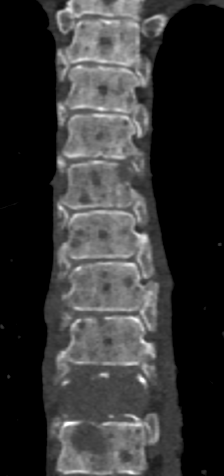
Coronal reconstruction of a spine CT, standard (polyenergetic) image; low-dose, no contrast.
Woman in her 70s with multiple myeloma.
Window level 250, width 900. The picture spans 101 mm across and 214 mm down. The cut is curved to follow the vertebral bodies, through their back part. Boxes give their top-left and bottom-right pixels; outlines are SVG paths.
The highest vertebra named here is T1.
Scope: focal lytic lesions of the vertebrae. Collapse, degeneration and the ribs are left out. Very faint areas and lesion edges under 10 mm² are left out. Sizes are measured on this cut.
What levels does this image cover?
Vertebrae in view: T1 to T10.
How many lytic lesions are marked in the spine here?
Seven focal osteolytic lesions.
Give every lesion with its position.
- Focal osteolytic lesion, 6 x 5 mm, at x1=79 y1=190 x2=89 y2=203.
- Focal osteolytic lesion, 8 x 5 mm, at x1=90 y1=170 x2=100 y2=185.
- Focal osteolytic lesion, 7 x 6 mm, at x1=116 y1=166 x2=128 y2=179.
- Focal osteolytic lesion, 4 x 4 mm, at x1=71 y1=238 x2=79 y2=247.
- Focal osteolytic lesion, 38 x 18 mm, outline M73 373H90L92 378L135 373V378L143 389V393L135 402L143 412L141 414L130 412L129 402L121 398L101 396L78 400L69 396L68 376Z.
- Focal osteolytic lesion, 17 x 13 mm, at x1=70 y1=424 x2=104 y2=453.
- Focal osteolytic lesion, 6 x 5 mm, at x1=120 y1=451 x2=132 y2=461.